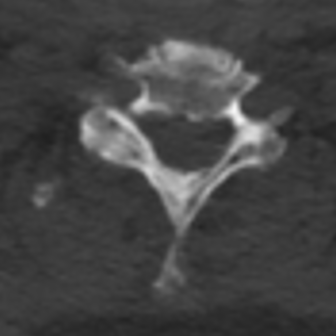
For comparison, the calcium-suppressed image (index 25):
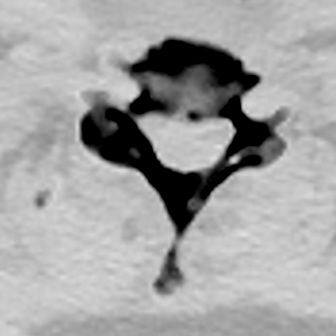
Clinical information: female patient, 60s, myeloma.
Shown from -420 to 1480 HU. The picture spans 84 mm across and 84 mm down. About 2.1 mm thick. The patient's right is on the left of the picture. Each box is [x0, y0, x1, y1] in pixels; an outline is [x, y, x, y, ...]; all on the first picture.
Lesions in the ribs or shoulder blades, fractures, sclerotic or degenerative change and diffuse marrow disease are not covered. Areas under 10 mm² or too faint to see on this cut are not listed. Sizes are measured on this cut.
Top picture: axial CT slice, enlarged on the vertebra, conventional image; non-contrast, dual-layer spectral CT.
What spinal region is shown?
Region: cervical spine.
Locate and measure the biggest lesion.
No lytic lesion was outlined on this cut.